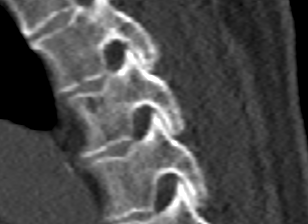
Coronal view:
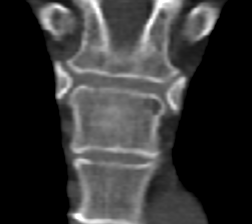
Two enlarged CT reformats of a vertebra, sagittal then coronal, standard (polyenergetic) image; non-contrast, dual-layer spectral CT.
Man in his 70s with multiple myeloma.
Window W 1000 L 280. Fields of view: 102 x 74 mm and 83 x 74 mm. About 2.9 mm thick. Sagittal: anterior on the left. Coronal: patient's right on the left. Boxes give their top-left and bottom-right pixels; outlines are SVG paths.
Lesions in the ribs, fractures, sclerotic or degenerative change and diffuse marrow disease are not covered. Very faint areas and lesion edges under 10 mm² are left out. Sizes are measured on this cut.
Thoracic spine.
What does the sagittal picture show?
6 x 4 mm focal lytic lesion, at x1=89 y1=97 x2=103 y2=110.
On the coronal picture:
Focal lytic lesion, 6 x 4 mm, at x1=144 y1=99 x2=160 y2=112.
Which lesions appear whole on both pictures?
The lesion at x1=89 y1=97 x2=103 y2=110 (sagittal) is the one at x1=144 y1=99 x2=160 y2=112 (coronal): 5 mm front to back, 5 mm side to side, 4 mm tall.